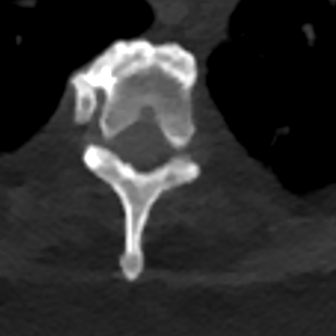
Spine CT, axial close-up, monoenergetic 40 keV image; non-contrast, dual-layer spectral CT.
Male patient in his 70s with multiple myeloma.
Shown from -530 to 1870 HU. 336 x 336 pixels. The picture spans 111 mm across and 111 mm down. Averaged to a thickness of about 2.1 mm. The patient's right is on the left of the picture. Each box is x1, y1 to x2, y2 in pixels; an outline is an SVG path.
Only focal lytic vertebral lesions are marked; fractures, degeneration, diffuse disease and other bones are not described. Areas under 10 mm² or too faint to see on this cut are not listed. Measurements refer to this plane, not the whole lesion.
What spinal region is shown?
Region: thoracic spine.
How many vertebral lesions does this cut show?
No focal lytic lesion is marked on this image.